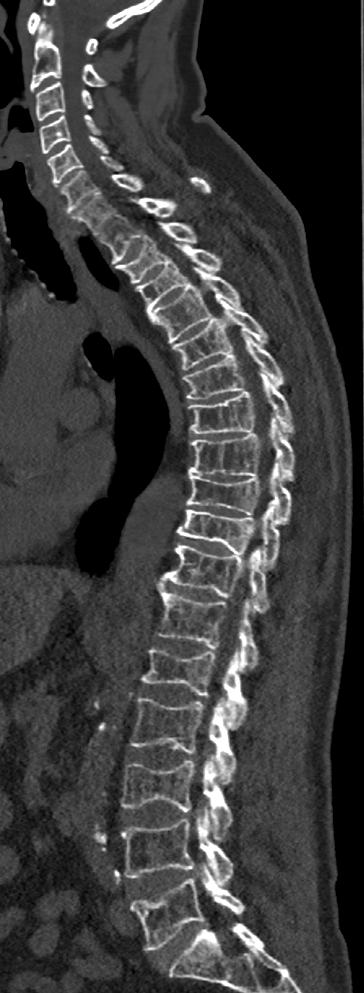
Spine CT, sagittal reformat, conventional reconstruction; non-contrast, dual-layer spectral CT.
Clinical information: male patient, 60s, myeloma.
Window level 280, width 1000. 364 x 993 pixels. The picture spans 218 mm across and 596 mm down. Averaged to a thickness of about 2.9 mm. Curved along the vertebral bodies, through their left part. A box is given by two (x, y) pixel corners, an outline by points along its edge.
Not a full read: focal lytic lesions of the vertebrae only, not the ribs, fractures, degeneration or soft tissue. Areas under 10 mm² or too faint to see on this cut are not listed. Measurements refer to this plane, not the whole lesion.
Levels shown: C1 to L5.
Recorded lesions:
Lytic lesion, 13 by 6 mm, at (36, 54)-(48, 73); about -20 HU inside.
Lytic lesion, 7 by 5 mm, at (55, 157)-(64, 164).
Lytic lesion, 11 by 5 mm, at (108, 233)-(121, 248).
Lytic lesion, 9 by 6 mm, at (144, 286)-(157, 299); about 20 HU inside.
Lytic lesion, 13 by 11 mm, seen as 2 separate areas, of which the first was measured, (171, 304)-(189, 323) and (173, 326)-(179, 333); about 50 HU inside.
Lytic lesion, 15 by 11 mm, seen as 2 separate areas, of which the first was measured, (195, 331)-(215, 354) and (186, 346)-(200, 360); about 0 HU inside.
Lytic lesion, 17 by 11 mm, at (210, 368)-(232, 389); about 40 HU inside.
Lytic lesion, 14 by 11 mm, seen as 2 separate areas, of which the first was measured, (200, 409)-(219, 427) and (223, 407)-(228, 425); about -10 HU inside.
Lytic lesion, 20 by 15 mm, seen as 2 separate areas, of which the first was measured, (223, 443)-(253, 468) and (200, 445)-(217, 467); about 10 HU inside.
Lytic lesion, 13 by 11 mm, seen as 2 separate areas, of which the first was measured, (195, 481)-(214, 499) and (216, 486)-(233, 504); about 20 HU inside.
Lytic lesion, 11 by 7 mm, seen as 4 separate areas, of which the first was measured, (206, 520)-(217, 537), (195, 515)-(201, 532), (231, 530)-(240, 535) and (221, 521)-(225, 527); about 0 HU inside.
Lytic lesion, 10 by 7 mm, seen as 6 separate areas, of which the first was measured, (184, 551)-(198, 563), (179, 566)-(189, 582), (214, 560)-(224, 573), (201, 575)-(211, 584), (200, 558)-(208, 570) and (230, 567)-(233, 575); about 40 HU inside.
Lytic lesion, 14 by 6 mm, at (169, 605)-(179, 626); about 10 HU inside.
Lytic lesion, 9 by 6 mm, at (206, 607)-(215, 621).
Lytic lesion, 17 by 11 mm, at (159, 660)-(186, 678); about 10 HU inside.
Lytic lesion, 11 by 6 mm, at (139, 723)-(149, 741); about 0 HU inside.
Lytic lesion, 8 by 7 mm, seen as 2 separate areas, of which the first was measured, (171, 775)-(182, 787) and (136, 783)-(141, 793).
Lytic lesion, 22 by 12 mm, seen as 2 separate areas, of which the first was measured, (130, 833)-(149, 867) and (159, 834)-(181, 861); about -20 HU inside.
Lytic lesion, 14 by 9 mm, at (146, 909)-(163, 929); about 0 HU inside.